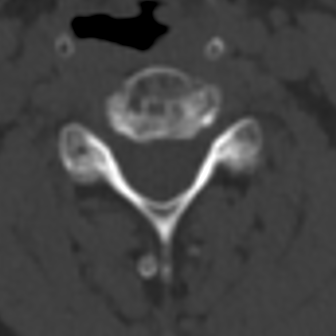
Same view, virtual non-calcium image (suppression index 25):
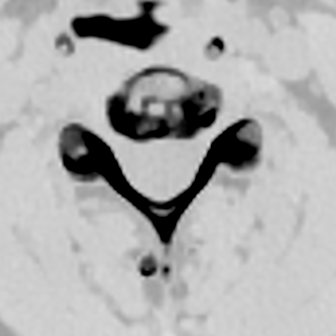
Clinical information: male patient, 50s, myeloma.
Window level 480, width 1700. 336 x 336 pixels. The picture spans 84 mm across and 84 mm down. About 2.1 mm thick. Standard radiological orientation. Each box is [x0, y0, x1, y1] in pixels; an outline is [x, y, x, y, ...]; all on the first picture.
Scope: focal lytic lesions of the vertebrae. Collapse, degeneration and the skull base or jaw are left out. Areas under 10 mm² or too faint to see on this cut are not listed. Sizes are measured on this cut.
First image: axial CT slice, enlarged on the vertebra, conventional reconstruction; low-dose technique without contrast.
Cervical spine.
Levels in the slice: C4 and C5.
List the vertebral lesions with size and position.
14 by 7 mm lytic lesion, outline [149, 76, 175, 76, 183, 85, 173, 95, 167, 95, 155, 87, 143, 95, 140, 105, 133, 109, 129, 99, 138, 81].